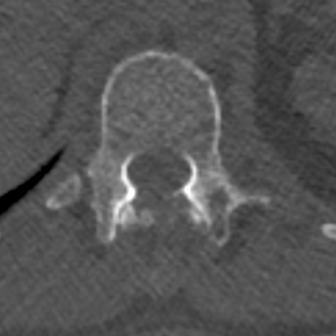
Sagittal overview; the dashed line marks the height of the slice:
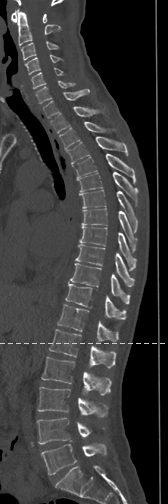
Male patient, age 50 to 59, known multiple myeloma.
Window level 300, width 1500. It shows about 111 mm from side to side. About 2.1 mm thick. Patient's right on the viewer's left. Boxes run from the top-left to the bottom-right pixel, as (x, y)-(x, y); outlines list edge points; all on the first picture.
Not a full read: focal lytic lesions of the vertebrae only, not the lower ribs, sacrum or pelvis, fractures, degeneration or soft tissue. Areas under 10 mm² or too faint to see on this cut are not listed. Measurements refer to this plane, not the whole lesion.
Top picture: transverse CT image centered on the spine, conventional reconstruction; non-contrast, dual-layer spectral CT.
Levels in the slice: T12 and L1.
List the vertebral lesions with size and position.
[{"label": "focal osteolytic lesion", "size": "8 mm", "location": "(193, 119)-(214, 134)"}]